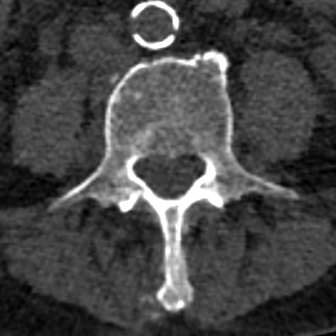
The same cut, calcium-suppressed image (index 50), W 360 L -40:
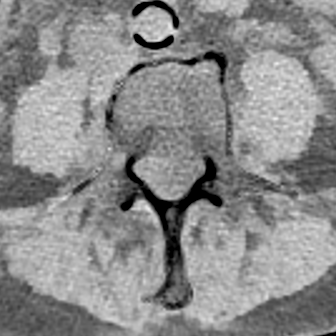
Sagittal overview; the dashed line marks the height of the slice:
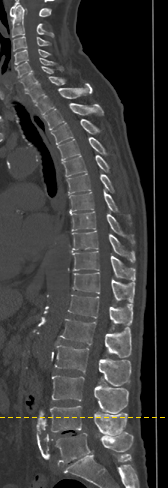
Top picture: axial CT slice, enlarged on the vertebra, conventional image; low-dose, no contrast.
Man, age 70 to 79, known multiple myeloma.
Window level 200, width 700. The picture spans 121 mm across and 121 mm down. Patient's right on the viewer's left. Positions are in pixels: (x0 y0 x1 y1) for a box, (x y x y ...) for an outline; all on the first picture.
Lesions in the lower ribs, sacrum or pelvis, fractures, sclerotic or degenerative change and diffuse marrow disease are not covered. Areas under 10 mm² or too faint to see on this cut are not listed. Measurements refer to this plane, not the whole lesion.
Level: L4.
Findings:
No focal lytic lesion is marked on this image.